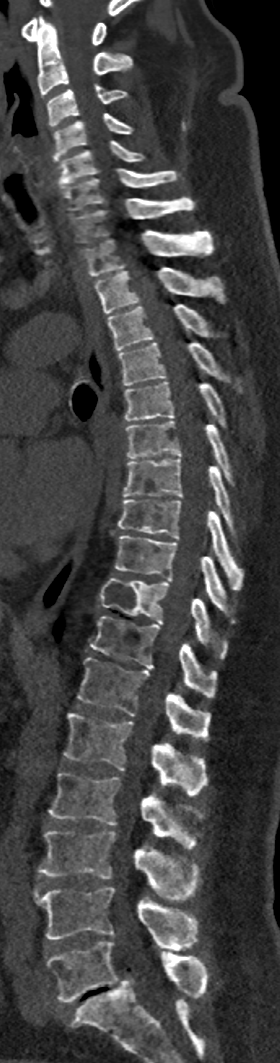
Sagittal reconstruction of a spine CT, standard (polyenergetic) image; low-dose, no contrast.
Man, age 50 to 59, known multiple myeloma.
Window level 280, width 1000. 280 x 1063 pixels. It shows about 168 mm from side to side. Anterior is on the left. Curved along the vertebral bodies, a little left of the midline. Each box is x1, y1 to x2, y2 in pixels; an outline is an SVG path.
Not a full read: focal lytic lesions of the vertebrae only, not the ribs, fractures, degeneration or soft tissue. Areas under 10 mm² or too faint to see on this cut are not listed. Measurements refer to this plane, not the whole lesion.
Vertebrae in view: C1 to L5.
Levels:
C1: x1=21 y1=18 x2=105 y2=45; C2: x1=37 y1=18 x2=133 y2=94; C3: x1=47 y1=84 x2=128 y2=126; C4: x1=54 y1=113 x2=131 y2=159; C5: x1=59 y1=140 x2=144 y2=184; C6: x1=60 y1=168 x2=176 y2=210; C7: x1=71 y1=197 x2=195 y2=242; T1: x1=83 y1=230 x2=214 y2=276; T2: x1=95 y1=267 x2=223 y2=313; T3: x1=108 y1=304 x2=214 y2=349; T4: x1=119 y1=342 x2=224 y2=384; T5: x1=124 y1=382 x2=225 y2=425; T6: x1=126 y1=421 x2=230 y2=477; T7: x1=122 y1=460 x2=232 y2=531; T8: x1=117 y1=500 x2=242 y2=589; T9: x1=115 y1=536 x2=224 y2=609; T10: x1=100 y1=579 x2=227 y2=658; T11: x1=90 y1=617 x2=217 y2=696; T12: x1=77 y1=657 x2=211 y2=739; L1: x1=64 y1=714 x2=208 y2=796; L2: x1=49 y1=773 x2=195 y2=848; L3: x1=38 y1=831 x2=198 y2=899; L4: x1=36 y1=887 x2=196 y2=950; L5: x1=47 y1=941 x2=207 y2=1002
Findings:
| Finding | Size | Location |
|---|---|---|
| focal lytic lesion | 6 mm | x1=67 y1=164 x2=75 y2=172 |
| focal lytic lesion | 5 mm | x1=71 y1=193 x2=76 y2=199 |
| focal lytic lesion | 7 mm | x1=95 y1=259 x2=103 y2=270 |
| focal lytic lesion | 8 mm | x1=134 y1=433 x2=144 y2=440 |
| focal lytic lesion | 6 mm | x1=168 y1=430 x2=174 y2=438 |
| focal lytic lesion | 9 mm | in 2 parts (size of the first), x1=144 y1=479 x2=155 y2=492 and x1=135 y1=475 x2=141 y2=480 |
| focal lytic lesion | 11 mm | x1=127 y1=511 x2=142 y2=527 |
| focal lytic lesion | 6 mm | x1=152 y1=514 x2=160 y2=520 |
| focal lytic lesion | 9 mm | x1=124 y1=542 x2=137 y2=550 |
| focal lytic lesion | 6 mm | x1=124 y1=560 x2=134 y2=568 |
| focal lytic lesion | 4 mm | x1=162 y1=570 x2=168 y2=576 |
| focal lytic lesion | 20 mm | x1=105 y1=583 x2=134 y2=608 |
| focal lytic lesion | 11 mm | x1=124 y1=629 x2=139 y2=646 |
| focal lytic lesion | 12 mm | x1=75 y1=722 x2=90 y2=740 |
| focal lytic lesion | 9 mm | x1=62 y1=777 x2=75 y2=791 |
| focal lytic lesion | 15 mm | x1=52 y1=960 x2=71 y2=980 |